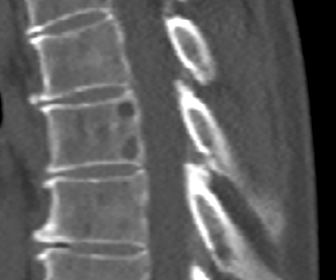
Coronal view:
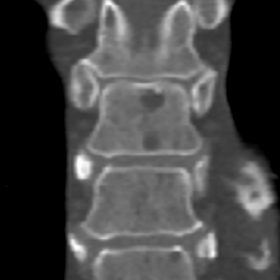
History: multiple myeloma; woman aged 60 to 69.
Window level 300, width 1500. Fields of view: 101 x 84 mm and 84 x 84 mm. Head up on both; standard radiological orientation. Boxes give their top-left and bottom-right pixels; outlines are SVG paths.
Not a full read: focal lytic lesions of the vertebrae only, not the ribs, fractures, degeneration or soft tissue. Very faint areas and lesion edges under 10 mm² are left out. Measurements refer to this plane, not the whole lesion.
Sagittal and coronal CT close-ups of one vertebra, conventional image; unenhanced low-dose dual-energy scan.
The pictures show the thoracic spine.
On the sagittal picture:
5 mm osteolytic lesion, at x1=118 y1=102 x2=133 y2=117.
6 mm osteolytic lesion, at x1=122 y1=138 x2=136 y2=158.
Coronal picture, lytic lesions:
- 7 mm osteolytic lesion, at x1=142 y1=90 x2=164 y2=112.
- 6 mm osteolytic lesion, at x1=143 y1=135 x2=161 y2=149.
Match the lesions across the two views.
The lesion at x1=118 y1=102 x2=133 y2=117 (sagittal) is the one at x1=142 y1=90 x2=164 y2=112 (coronal): 5 mm front to back, 7 mm side to side, 7 mm tall.
The lesion at x1=122 y1=138 x2=136 y2=158 (sagittal) is the one at x1=143 y1=135 x2=161 y2=149 (coronal): 4 mm front to back, 6 mm side to side, 6 mm tall.